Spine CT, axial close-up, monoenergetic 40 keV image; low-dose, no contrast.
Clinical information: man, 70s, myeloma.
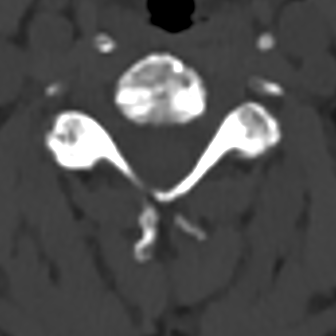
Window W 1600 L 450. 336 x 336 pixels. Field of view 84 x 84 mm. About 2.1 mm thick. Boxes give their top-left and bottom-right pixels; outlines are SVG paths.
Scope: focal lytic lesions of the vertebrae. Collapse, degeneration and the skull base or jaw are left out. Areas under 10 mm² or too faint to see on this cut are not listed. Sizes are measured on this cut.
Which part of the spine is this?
Cervical spine.
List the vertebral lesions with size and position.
No lytic lesion is recorded on this cut.